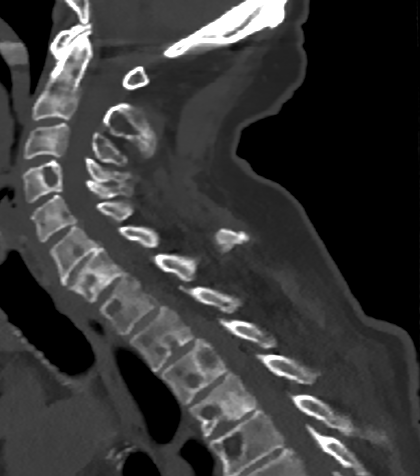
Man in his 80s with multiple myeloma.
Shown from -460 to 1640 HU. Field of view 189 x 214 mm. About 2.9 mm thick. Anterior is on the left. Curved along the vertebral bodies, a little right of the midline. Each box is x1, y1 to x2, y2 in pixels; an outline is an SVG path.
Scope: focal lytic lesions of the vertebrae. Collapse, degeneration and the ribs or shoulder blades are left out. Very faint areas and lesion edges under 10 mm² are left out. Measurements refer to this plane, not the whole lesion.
Sagittal CT reformat of the spine, monoenergetic 40 keV image; unenhanced low-dose dual-energy scan.
Vertebrae in view: C1 to T6.
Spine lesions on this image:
9 x 5 mm lytic lesion, at x1=117 y1=117 x2=132 y2=132. 10 x 6 mm lytic lesion, at x1=43 y1=167 x2=57 y2=186. 5 x 5 mm lytic lesion, at x1=73 y1=246 x2=83 y2=256. Lytic lesion, 8 x 4 mm, at x1=84 y1=275 x2=94 y2=293. Lytic lesion, 8 x 5 mm, at x1=106 y1=299 x2=120 y2=314. Lytic lesion, 5 x 4 mm, at x1=140 y1=336 x2=150 y2=345. 5 x 4 mm lytic lesion, at x1=156 y1=346 x2=165 y2=354. Lytic lesion, 6 x 6 mm, at x1=186 y1=374 x2=198 y2=387. Lytic lesion, 9 x 7 mm, at x1=198 y1=351 x2=217 y2=368. 9 x 6 mm lytic lesion, at x1=201 y1=406 x2=220 y2=419. 13 x 8 mm lytic lesion, outline M237 433H239L241 440L239 455L236 459H230L223 446V441Z.
In all, eleven lytic lesions on this image. The largest measures 13 x 8 mm.